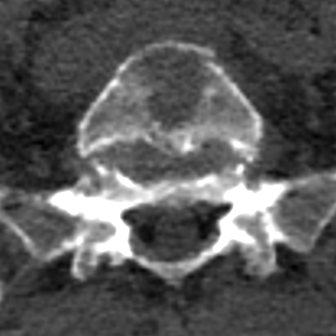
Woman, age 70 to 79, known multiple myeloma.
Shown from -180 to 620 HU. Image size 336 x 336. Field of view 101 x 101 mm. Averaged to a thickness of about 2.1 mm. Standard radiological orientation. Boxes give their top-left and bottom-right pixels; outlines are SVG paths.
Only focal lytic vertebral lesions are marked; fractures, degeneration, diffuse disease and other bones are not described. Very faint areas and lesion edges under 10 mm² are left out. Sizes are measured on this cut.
Spine CT, axial close-up, conventional image; unenhanced low-dose dual-energy scan.
Lumbar spine.
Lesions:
Focal osteolytic lesion, 23 mm, outline M158 50L195 54L203 75L200 96L190 116L171 126L157 121L149 110V97L161 88L162 82L149 77L142 59Z.